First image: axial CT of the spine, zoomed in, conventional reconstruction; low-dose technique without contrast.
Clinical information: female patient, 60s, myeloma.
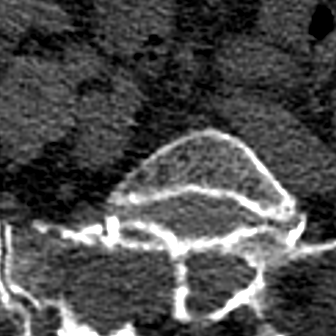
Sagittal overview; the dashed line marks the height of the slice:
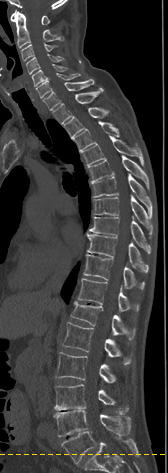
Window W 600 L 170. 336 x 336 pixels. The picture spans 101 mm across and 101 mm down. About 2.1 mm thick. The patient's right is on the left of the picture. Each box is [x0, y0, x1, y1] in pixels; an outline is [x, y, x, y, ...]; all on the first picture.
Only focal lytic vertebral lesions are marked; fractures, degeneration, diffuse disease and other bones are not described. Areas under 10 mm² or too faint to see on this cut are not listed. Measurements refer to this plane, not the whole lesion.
The slice passes through L5.
Vertebra: [113, 128, 294, 221].
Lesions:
No lytic lesion was outlined on this cut.